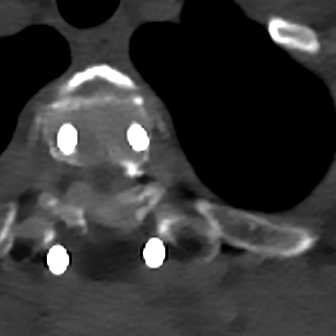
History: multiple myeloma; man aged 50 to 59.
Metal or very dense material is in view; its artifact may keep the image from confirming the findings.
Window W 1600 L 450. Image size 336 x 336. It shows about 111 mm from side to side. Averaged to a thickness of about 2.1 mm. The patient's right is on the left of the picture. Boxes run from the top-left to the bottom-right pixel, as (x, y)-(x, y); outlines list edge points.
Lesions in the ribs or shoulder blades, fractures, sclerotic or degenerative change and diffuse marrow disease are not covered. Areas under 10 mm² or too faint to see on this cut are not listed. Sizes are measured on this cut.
Axial CT of the spine, zoomed in, 40 keV virtual monoenergetic image; non-contrast, dual-layer spectral CT.
Region: thoracic spine.
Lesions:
No lytic lesion was outlined on this cut.